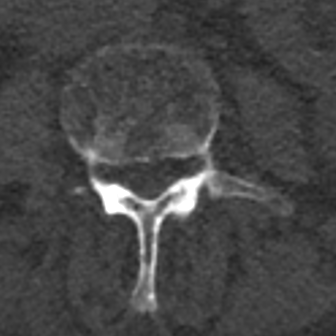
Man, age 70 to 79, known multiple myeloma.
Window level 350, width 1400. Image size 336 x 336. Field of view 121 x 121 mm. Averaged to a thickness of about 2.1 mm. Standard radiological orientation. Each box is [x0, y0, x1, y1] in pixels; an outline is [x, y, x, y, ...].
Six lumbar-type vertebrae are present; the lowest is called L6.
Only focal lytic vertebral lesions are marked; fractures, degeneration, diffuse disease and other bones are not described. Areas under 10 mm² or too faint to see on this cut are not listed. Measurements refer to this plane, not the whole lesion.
Axial CT slice, enlarged on the vertebra, conventional image; low-dose technique without contrast.
The slice lies in the lumbar spine.
The vertebra's cross-section is at [62, 43, 291, 311].
Spine lesions on this image:
2.4 x 1.6 cm focal osteolytic lesion, in 5 parts (size of the first), outline [133, 49, 139, 52, 141, 59, 147, 59, 153, 51, 162, 51, 166, 54, 166, 60, 162, 63, 164, 68, 161, 76, 163, 79, 158, 80, 155, 76, 152, 77, 145, 69, 137, 77, 137, 95, 130, 91, 127, 80, 120, 80, 113, 76, 112, 71, 106, 72, 103, 69, 107, 63, 117, 65, 122, 72, 124, 70, 124, 55], outline [76, 87, 85, 87, 88, 91, 88, 98, 96, 107, 96, 114, 93, 118, 93, 133, 84, 140, 79, 140, 73, 134, 74, 130, 81, 127, 79, 119, 83, 112, 83, 109, 73, 99, 73, 90], outline [145, 119, 150, 125, 150, 130, 157, 137, 152, 144, 147, 143, 145, 145, 141, 156, 131, 156, 127, 152, 127, 139, 130, 130], outline [186, 85, 196, 88, 191, 96, 189, 109, 194, 113, 194, 116, 190, 121, 181, 120, 178, 104, 169, 102, 170, 96] and [89, 69, 101, 96]; about -10 HU inside.
Summary: one focal osteolytic lesion.